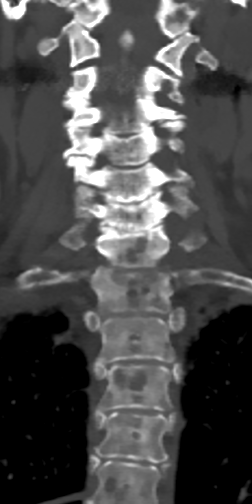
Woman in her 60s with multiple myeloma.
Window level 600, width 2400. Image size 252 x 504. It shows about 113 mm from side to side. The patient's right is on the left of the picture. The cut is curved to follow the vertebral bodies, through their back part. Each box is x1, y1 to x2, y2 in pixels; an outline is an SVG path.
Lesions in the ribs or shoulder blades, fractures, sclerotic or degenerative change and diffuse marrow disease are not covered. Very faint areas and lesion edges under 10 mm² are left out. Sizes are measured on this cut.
Spine CT, coronal reformat, virtual monoenergetic reconstruction at 40 keV; low-dose, no contrast.
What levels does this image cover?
The image shows C1 to T5.
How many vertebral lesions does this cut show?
Two focal osteolytic lesions.
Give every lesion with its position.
14 mm focal osteolytic lesion, at x1=115 y1=371 x2=144 y2=389.
9 mm focal osteolytic lesion, at x1=104 y1=478 x2=121 y2=495.